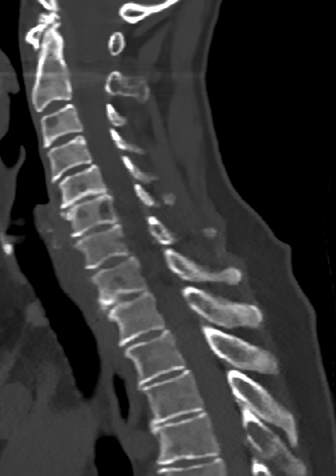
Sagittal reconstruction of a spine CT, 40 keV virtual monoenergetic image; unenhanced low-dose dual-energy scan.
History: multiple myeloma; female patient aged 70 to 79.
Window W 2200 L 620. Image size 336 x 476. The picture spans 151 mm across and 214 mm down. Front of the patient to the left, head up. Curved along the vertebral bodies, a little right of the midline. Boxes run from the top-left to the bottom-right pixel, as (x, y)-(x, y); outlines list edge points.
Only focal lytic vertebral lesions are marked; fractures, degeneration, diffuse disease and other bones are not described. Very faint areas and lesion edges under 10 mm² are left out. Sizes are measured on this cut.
Levels shown: C1 to T6.
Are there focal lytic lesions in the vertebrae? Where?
5 by 4 mm osteolytic lesion, at (111, 80)-(120, 89). Osteolytic lesion, 7 by 5 mm, at (45, 116)-(57, 127). Osteolytic lesion, 4 by 3 mm, at (78, 210)-(86, 216). Osteolytic lesion, 8 by 6 mm, at (100, 200)-(112, 218). Osteolytic lesion, 16 by 6 mm, outline (249, 423) (255, 424) (264, 432) (268, 438) (266, 445) (269, 451) (263, 450) (260, 444) (254, 440) (247, 429).
Summary: five osteolytic lesions. Largest: 16 by 6 mm.